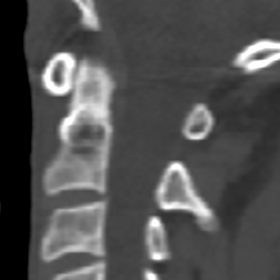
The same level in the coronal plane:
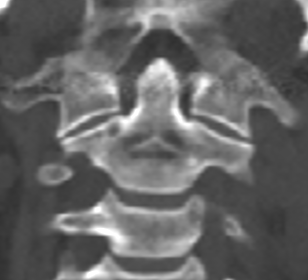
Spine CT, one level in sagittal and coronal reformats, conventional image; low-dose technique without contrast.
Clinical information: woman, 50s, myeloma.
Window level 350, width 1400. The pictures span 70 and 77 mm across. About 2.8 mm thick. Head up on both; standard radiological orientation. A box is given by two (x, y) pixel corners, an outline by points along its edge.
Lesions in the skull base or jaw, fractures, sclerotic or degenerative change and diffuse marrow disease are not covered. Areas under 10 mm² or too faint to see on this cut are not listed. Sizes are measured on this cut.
Region: cervical spine.
The pictures are centered on C2. Neighbors in view: C1, C3 and C4.
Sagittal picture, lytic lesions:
Lytic lesion, 6 x 4 mm, at (76, 125)-(99, 141).
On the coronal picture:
5 x 3 mm lytic lesion, at (123, 135)-(140, 148). Lytic lesion, 11 x 2 mm, outline (158, 149) (173, 152) (174, 155) (171, 158) (137, 158) (131, 154). Lytic lesion, 6 x 3 mm, at (164, 130)-(184, 148).
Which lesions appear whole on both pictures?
The lesion at (76, 125)-(99, 141) (sagittal) is the one at (164, 130)-(184, 148) (coronal): 6 mm front to back, 5 mm side to side, 5 mm tall.